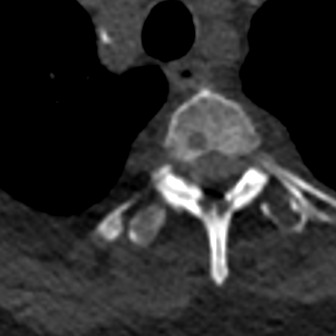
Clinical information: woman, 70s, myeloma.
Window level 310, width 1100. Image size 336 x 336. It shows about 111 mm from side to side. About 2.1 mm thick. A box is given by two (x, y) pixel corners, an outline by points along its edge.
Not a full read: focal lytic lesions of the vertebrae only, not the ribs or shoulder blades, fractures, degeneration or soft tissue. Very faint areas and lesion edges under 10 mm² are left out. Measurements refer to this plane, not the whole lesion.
Transverse CT image centered on the spine, conventional reconstruction; unenhanced low-dose dual-energy scan.
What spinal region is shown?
The slice lies in the thoracic spine.
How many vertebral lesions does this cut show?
One osteolytic lesion.
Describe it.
- Osteolytic lesion, 6 by 5 mm, at (189, 132)-(205, 149).